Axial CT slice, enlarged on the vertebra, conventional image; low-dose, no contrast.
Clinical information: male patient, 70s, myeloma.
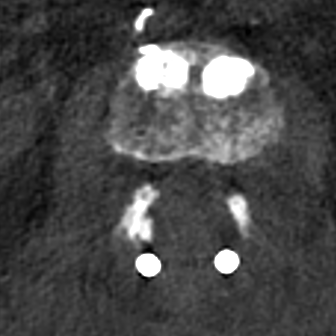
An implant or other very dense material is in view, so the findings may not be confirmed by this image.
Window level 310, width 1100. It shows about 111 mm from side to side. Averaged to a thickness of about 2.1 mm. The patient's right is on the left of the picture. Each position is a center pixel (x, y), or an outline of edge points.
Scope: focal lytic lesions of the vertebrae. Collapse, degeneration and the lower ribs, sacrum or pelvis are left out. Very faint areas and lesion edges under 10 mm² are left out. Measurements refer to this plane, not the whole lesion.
The slice lies in the lumbar spine.
This is L2.
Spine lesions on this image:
No lytic lesion is recorded on this cut.